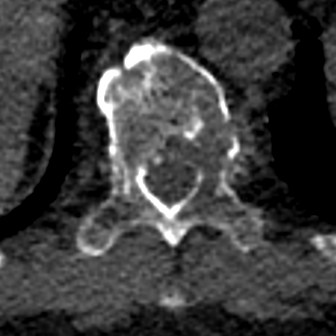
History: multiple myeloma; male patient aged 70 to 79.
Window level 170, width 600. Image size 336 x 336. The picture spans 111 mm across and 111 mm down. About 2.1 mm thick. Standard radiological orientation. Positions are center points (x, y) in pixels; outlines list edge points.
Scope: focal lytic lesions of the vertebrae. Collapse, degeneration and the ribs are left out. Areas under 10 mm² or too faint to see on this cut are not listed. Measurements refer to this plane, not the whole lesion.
Spine CT, axial close-up, conventional reconstruction; low-dose, no contrast.
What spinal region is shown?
The slice lies in the thoracic spine.
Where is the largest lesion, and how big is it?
Focal osteolytic lesion, 40 x 23 mm, outline (206, 87) (214, 90) (221, 120) (230, 128) (230, 146) (221, 159) (215, 183) (215, 194) (227, 199) (220, 204) (199, 207) (195, 196) (204, 183) (204, 171) (193, 163) (167, 163) (160, 150) (169, 135) (193, 140) (200, 134) (204, 121) (198, 101).
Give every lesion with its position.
- Focal osteolytic lesion, 6 x 4 mm, at center (132, 74).
- Focal osteolytic lesion, 8 x 4 mm, at center (132, 149).
- Focal osteolytic lesion, 40 x 23 mm, outline (206, 87) (214, 90) (221, 120) (230, 128) (230, 146) (221, 159) (215, 183) (215, 194) (227, 199) (220, 204) (199, 207) (195, 196) (204, 183) (204, 171) (193, 163) (167, 163) (160, 150) (169, 135) (193, 140) (200, 134) (204, 121) (198, 101).